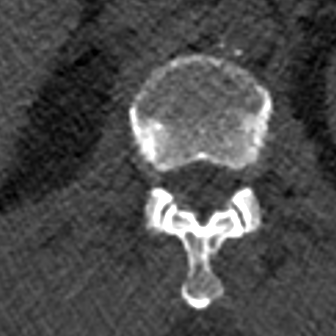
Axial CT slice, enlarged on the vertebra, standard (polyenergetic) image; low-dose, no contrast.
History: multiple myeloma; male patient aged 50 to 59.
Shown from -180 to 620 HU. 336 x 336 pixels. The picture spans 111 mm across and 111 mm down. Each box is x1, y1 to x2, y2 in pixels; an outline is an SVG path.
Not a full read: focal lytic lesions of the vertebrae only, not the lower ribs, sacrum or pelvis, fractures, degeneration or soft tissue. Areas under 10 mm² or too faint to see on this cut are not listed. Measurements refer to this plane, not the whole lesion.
Lumbar spine.
The vertebra's cross-section is at x1=130 y1=55 x2=272 y2=231.
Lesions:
No lytic lesion was outlined on this cut.